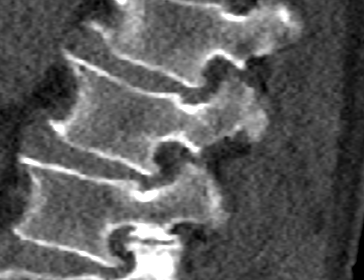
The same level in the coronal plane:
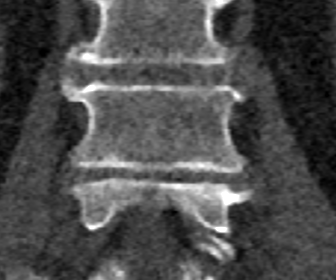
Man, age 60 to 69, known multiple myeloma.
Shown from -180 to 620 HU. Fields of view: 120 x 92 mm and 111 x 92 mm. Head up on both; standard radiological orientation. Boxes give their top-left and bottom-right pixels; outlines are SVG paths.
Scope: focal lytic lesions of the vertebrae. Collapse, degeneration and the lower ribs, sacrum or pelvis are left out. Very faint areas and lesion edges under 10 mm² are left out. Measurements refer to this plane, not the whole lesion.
Spine CT, one level in sagittal and coronal reformats, standard (polyenergetic) image; low-dose technique without contrast.
The pictures show the lumbar spine.
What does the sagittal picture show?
| Finding | Size | Location |
|---|---|---|
| osteolytic lesion | 16 x 11 mm | x1=111 y1=98 x2=146 y2=141 |
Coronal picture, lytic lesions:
| Finding | Size | Location |
|---|---|---|
| osteolytic lesion | 5 x 3 mm | x1=157 y1=17 x2=167 y2=30 |
| osteolytic lesion | 19 x 10 mm | outline M188 104L211 107L212 112L219 117L220 142L214 144L197 128H185L179 122V118L170 115L191 111L193 109Z |
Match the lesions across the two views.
The lesion at x1=111 y1=98 x2=146 y2=141 (sagittal) is the one at x1=170 y1=104 x2=221 y2=144 (coronal): 12 mm front to back, 17 mm side to side, 14 mm tall.